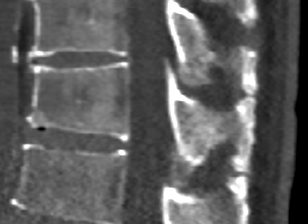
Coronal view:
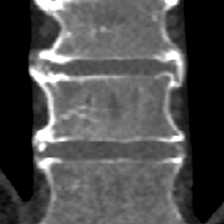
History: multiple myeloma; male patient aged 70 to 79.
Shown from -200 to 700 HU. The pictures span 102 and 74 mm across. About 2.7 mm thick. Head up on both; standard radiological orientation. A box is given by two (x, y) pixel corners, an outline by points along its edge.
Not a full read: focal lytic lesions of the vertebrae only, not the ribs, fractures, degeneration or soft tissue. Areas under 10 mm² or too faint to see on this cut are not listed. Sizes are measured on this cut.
Spine CT, one level in sagittal and coronal reformats, conventional reconstruction; low-dose, no contrast.
The pictures show the thoracic spine.
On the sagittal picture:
Lytic lesion, 6 x 5 mm, at (73, 86)-(88, 100).
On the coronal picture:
Lytic lesion, 8 x 4 mm, at (108, 94)-(119, 117).
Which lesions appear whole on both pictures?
Sagittal (73, 86)-(88, 100) matches coronal (108, 94)-(119, 117); AP 5 mm, transverse 4 mm, craniocaudal 8 mm.